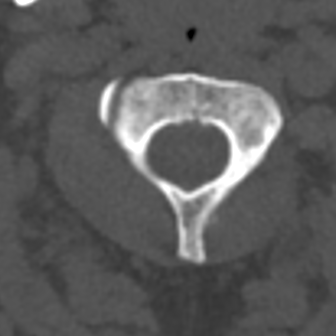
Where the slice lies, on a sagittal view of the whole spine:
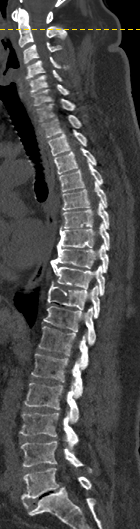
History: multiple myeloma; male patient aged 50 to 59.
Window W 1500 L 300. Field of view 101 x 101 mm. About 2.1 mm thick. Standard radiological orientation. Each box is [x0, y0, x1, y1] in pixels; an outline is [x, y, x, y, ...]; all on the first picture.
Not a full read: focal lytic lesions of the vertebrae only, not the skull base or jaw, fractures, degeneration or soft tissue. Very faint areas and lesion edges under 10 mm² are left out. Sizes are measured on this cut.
First image: spine CT, axial close-up, conventional reconstruction; low-dose technique without contrast.
The slice cuts parts of C1 and C2.
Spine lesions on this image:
No lytic lesion was outlined on this cut.